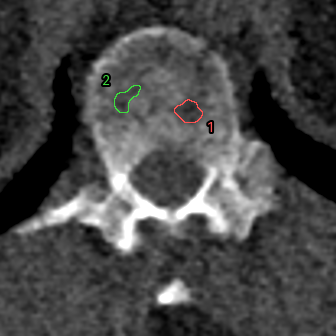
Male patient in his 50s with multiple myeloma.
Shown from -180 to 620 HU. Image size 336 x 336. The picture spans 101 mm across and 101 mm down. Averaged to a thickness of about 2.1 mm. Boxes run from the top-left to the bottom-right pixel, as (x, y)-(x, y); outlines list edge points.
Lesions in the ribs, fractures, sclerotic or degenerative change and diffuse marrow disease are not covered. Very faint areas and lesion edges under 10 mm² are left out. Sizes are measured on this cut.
Axial CT of the spine, zoomed in, conventional image; low-dose, no contrast.
Thoracic spine.
Vertebra: (83, 28)-(258, 251).
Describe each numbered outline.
1. Focal osteolytic lesion, 8 x 6 mm, at (175, 100)-(201, 121).
2. Focal osteolytic lesion, 9 x 5 mm, outline (134, 86) (139, 87) (137, 93) (128, 100) (127, 110) (120, 111) (115, 105) (117, 95) (127, 92).